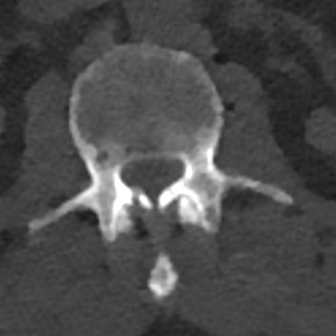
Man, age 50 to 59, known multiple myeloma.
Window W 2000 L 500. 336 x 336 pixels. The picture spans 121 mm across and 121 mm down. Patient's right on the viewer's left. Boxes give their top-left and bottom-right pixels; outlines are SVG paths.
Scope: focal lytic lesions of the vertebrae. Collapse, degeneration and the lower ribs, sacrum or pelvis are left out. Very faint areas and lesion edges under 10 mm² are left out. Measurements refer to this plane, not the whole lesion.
Axial CT of the spine, zoomed in, 40 keV virtual monoenergetic image; unenhanced low-dose dual-energy scan.
Lumbar spine.
The vertebra's cross-section is at x1=30 y1=44 x2=290 y2=237.
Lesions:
No lytic lesion was outlined on this cut.